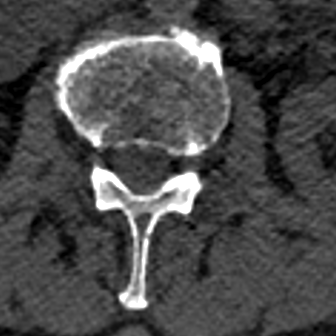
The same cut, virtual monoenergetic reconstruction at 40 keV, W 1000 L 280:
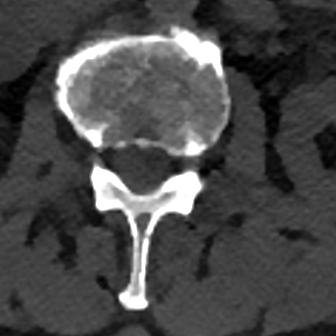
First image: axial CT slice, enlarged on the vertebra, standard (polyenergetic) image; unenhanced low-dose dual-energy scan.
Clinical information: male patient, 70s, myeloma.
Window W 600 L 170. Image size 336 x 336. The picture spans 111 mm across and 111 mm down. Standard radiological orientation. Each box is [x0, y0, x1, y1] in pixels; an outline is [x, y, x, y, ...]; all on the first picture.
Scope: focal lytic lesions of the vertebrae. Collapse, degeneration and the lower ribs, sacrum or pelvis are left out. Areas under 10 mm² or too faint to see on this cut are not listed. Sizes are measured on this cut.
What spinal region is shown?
The slice lies in the lumbar spine.
Vertebra: [56, 28, 230, 306].
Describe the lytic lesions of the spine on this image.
No lytic lesion is recorded on this cut.